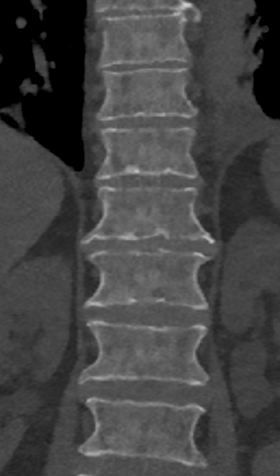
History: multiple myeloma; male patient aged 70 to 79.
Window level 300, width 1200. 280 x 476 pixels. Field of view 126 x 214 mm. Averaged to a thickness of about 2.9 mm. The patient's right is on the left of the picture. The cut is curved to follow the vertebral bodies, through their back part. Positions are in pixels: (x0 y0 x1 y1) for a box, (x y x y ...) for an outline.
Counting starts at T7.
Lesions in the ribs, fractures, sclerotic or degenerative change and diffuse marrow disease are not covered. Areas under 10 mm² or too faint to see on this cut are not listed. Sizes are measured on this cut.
Coronal CT reformat of the spine, monoenergetic 80 keV image; non-contrast, dual-layer spectral CT.
Levels shown: T7 to L2.
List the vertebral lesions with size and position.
| Label | Size on this cut | Position |
|---|---|---|
| focal osteolytic lesion | 8 mm | (113 103 130 114) |
| focal osteolytic lesion | 8 mm | (122 77 129 92) |
| focal osteolytic lesion | 8 mm | (112 153 123 170) |
| focal osteolytic lesion | 6 mm | (152 288 164 296) |